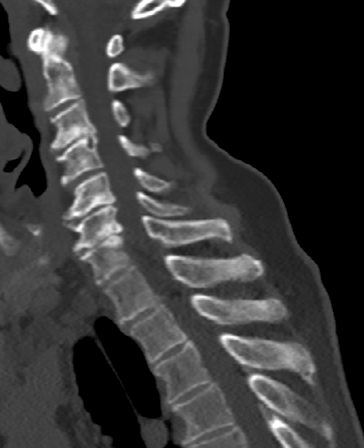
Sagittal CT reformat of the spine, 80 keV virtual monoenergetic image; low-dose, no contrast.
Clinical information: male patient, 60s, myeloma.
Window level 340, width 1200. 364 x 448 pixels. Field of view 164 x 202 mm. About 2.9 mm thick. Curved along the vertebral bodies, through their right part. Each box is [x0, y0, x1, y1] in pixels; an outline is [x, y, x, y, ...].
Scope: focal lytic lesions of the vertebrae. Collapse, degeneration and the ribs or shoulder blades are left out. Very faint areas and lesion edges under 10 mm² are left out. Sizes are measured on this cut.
Vertebrae in view: C1 to T5.
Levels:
C1: [27, 27, 123, 57]; C2: [42, 31, 146, 109]; C3: [51, 99, 128, 149]; C4: [57, 134, 159, 182]; C5: [64, 168, 172, 218]; C6: [67, 192, 189, 251]; C7: [80, 216, 231, 283]; T1: [105, 254, 263, 323]; T2: [130, 294, 286, 362]; T3: [154, 334, 314, 403]; T4: [173, 374, 327, 443]; T5: [191, 417, 308, 447]
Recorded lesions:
Focal osteolytic lesion, 10 by 6 mm, at [94, 248, 106, 267].
Focal osteolytic lesion, 9 by 4 mm, at [168, 365, 180, 383].